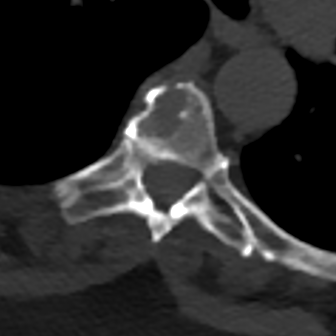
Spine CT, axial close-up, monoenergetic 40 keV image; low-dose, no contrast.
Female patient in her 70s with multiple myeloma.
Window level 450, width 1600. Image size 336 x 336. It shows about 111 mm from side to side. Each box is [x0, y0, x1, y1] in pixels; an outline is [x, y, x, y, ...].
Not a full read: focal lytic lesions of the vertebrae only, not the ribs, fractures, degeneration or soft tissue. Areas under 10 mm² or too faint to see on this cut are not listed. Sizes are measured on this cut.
Region: thoracic spine.
Levels in the slice: T5 and T6.
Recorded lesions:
[{"label": "focal lytic lesion", "size": "20 x 12 mm", "location": "outline [170, 89, 181, 89, 188, 102, 177, 115, 178, 128, 166, 136, 139, 133, 139, 122, 156, 108, 155, 98]"}]